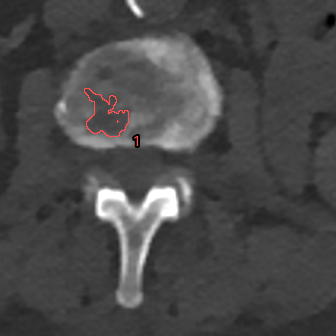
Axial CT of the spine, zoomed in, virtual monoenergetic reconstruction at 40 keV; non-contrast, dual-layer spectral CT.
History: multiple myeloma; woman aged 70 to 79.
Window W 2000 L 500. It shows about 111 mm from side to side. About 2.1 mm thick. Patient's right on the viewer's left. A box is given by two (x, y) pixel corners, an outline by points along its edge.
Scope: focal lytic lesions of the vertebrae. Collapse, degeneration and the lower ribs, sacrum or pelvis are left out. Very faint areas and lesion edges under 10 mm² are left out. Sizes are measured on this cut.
Region: lumbar spine.
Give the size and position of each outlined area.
1. Osteolytic lesion, 19 mm, outline (85, 89) (99, 95) (108, 105) (110, 97) (114, 97) (115, 101) (107, 110) (108, 114) (127, 112) (127, 122) (117, 135) (109, 135) (102, 129) (94, 132) (88, 127) (87, 122) (95, 114) (95, 101) (90, 99).